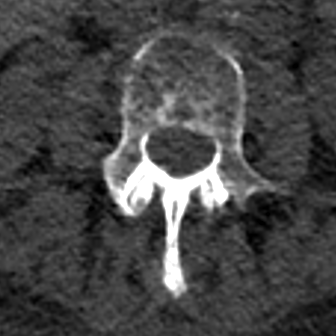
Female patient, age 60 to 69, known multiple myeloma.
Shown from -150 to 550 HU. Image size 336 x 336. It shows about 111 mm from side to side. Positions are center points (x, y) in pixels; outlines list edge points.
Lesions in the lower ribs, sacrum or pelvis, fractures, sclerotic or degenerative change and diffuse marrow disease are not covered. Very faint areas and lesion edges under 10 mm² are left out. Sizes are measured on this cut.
Transverse CT image centered on the spine, standard (polyenergetic) image; non-contrast, dual-layer spectral CT.
Region: lumbar spine.
The slice cuts parts of L2 and L3.
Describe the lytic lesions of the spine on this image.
Focal lytic lesion, 37 mm, in 2 parts (size of the first), outline (172, 36) (184, 38) (194, 47) (208, 44) (236, 72) (236, 116) (230, 125) (221, 126) (219, 113) (213, 109) (219, 101) (218, 89) (206, 91) (205, 99) (196, 99) (178, 83) (162, 89) (158, 105) (151, 104) (149, 94) (134, 98) (133, 73) (143, 65) (158, 70) (154, 46) and center (184, 110).
Total: one focal lytic lesion.